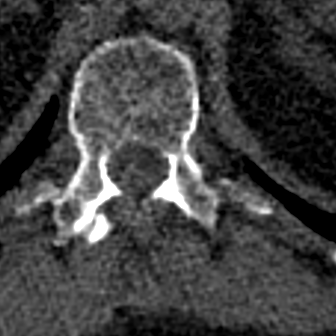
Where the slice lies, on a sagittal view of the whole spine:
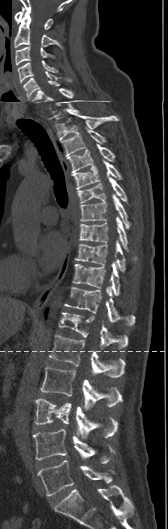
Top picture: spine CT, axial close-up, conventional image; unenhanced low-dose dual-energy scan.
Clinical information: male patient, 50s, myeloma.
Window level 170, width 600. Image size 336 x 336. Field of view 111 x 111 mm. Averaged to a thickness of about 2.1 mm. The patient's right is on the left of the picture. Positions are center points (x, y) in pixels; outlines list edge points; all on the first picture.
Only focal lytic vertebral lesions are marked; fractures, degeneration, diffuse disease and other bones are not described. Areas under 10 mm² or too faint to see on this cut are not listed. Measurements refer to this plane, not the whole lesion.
The slice cuts parts of T12 and L1.
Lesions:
[{"label": "focal osteolytic lesion", "size": "5 x 3 mm", "location": "center (68, 209)"}]